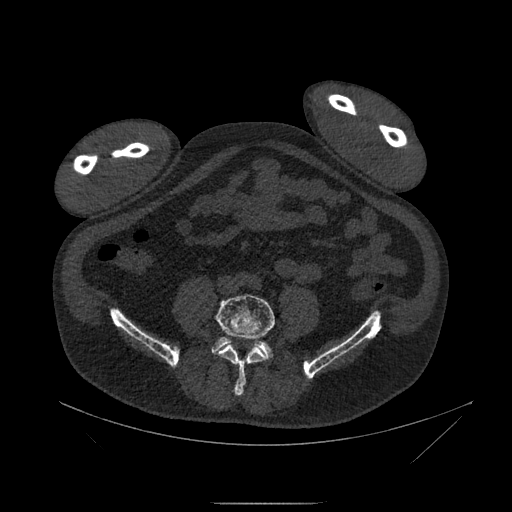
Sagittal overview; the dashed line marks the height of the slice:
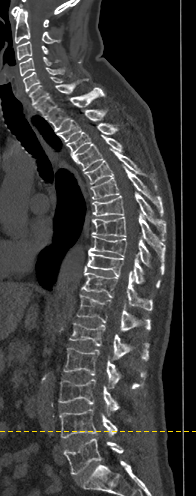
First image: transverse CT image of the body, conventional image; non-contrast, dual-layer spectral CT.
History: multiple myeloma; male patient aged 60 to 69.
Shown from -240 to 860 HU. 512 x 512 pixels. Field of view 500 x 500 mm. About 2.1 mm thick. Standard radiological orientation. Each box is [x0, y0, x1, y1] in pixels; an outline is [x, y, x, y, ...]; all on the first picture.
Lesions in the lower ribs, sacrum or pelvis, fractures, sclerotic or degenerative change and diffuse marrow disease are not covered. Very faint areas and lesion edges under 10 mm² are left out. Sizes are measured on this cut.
Levels in the slice: L4 and L5.
Vertebra: [215, 295, 274, 394].
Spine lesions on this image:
17 mm lytic lesion, seen as 4 separate areas, of which the first was measured, [257, 312, 268, 329], [246, 297, 258, 311], [229, 301, 241, 311] and [227, 320, 231, 328]; attenuation near 10 HU.
Total: one lytic lesion.